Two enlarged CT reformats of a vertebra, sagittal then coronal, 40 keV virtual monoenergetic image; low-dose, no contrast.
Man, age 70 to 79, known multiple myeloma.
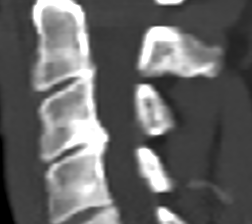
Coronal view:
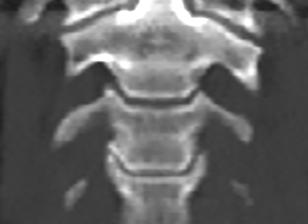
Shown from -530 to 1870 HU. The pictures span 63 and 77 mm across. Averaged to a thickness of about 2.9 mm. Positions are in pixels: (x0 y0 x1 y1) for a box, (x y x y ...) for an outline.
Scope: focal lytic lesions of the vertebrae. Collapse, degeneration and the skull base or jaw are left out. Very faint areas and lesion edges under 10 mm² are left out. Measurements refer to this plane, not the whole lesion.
Cervical spine.
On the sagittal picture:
No lytic lesion was outlined on this cut.
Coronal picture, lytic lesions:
No lytic lesion is recorded on this cut.